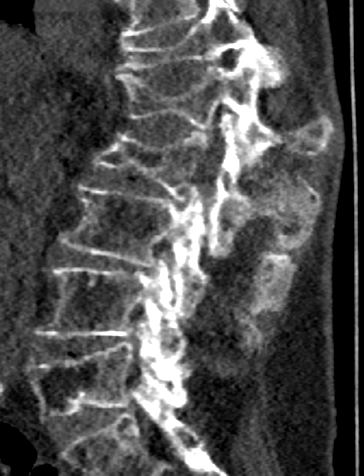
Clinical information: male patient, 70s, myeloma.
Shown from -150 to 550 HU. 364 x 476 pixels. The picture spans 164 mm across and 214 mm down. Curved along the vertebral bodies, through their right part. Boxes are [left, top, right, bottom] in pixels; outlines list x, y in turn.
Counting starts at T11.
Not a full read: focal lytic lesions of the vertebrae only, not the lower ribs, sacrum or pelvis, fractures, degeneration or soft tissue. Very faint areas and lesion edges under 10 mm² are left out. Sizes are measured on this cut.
Sagittal CT reformat of the spine, conventional image; unenhanced low-dose dual-energy scan.
Vertebrae in view: T11 to L5.
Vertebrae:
T11: [115, 0, 244, 36]
T12: [122, 0, 283, 86]
L1: [118, 49, 332, 165]
L2: [94, 115, 320, 251]
L3: [61, 185, 292, 314]
L4: [34, 259, 260, 372]
L5: [28, 324, 187, 418]
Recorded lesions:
Lytic lesion, 6 by 4 mm, at [143, 52, 156, 60]. 10 by 4 mm lytic lesion, at [139, 154, 160, 163]. Lytic lesion, 26 by 14 mm, seen as 2 separate areas, of which the first was measured, outline [122, 204, 125, 205, 125, 211, 121, 214, 127, 218, 159, 217, 156, 222, 151, 224, 156, 227, 156, 233, 141, 238, 134, 238, 125, 232, 104, 231, 104, 226, 110, 223, 109, 212, 112, 208, 119, 207] and [98, 237, 128, 246]. Lytic lesion, 26 by 22 mm, outline [80, 272, 86, 272, 88, 276, 86, 284, 89, 287, 93, 287, 98, 276, 101, 276, 105, 283, 114, 286, 119, 297, 108, 309, 101, 322, 96, 323, 93, 328, 90, 328, 89, 319, 86, 316, 78, 311, 70, 312, 70, 306, 73, 305, 72, 297, 76, 289, 76, 285, 70, 282, 70, 276]. 28 by 19 mm lytic lesion, outline [87, 363, 97, 367, 97, 373, 93, 376, 96, 384, 95, 390, 79, 388, 74, 397, 66, 396, 64, 408, 61, 411, 57, 407, 49, 406, 41, 389, 40, 380, 54, 367, 77, 369].
Total: five lytic lesions. The largest measures 28 by 19 mm.